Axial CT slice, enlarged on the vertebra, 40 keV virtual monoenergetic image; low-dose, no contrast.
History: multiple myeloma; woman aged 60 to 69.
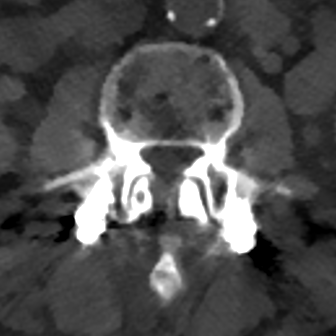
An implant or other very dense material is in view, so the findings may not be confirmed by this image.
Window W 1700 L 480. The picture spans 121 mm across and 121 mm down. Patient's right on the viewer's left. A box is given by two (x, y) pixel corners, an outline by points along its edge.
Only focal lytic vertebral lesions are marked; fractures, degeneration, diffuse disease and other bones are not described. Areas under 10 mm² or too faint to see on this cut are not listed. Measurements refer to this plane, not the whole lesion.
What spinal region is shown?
The slice lies in the lumbar spine.
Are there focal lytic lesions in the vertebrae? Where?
No lytic lesion was outlined on this cut.